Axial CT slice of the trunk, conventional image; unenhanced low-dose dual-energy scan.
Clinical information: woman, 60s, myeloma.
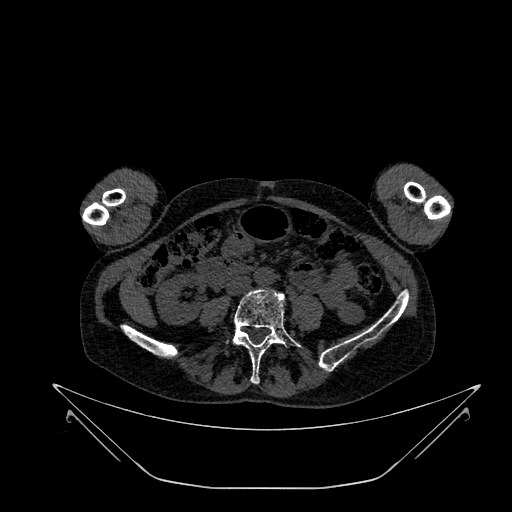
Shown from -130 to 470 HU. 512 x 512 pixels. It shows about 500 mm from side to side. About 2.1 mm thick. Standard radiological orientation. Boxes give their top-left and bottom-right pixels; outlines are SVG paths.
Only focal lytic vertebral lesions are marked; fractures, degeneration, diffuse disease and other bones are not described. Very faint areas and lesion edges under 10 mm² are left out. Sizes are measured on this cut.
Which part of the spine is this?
Lumbar spine.
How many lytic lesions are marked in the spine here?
One focal lytic lesion.
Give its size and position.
18 x 10 mm focal lytic lesion, in 2 parts (size of the first), x1=252 y1=314 x2=269 y2=324 and x1=247 y1=310 x2=250 y2=314.